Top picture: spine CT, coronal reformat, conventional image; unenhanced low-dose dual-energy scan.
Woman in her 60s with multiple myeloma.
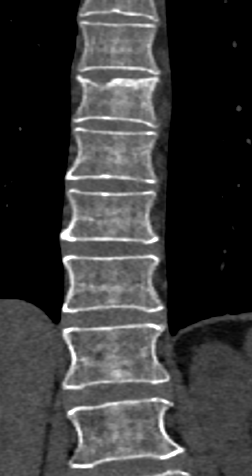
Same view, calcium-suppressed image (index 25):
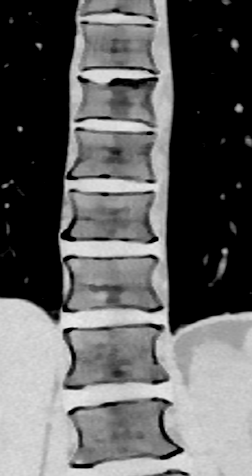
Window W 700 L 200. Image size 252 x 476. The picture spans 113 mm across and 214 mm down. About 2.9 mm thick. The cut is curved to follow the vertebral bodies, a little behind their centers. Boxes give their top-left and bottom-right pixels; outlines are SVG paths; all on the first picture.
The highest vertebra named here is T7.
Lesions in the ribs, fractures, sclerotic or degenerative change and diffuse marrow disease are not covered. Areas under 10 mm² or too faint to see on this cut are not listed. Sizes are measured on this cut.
Vertebrae in view: T7 to L2.
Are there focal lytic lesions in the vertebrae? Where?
Focal osteolytic lesion, 5 by 4 mm, at x1=96 y1=292 x2=107 y2=301.
Total: one focal osteolytic lesion.